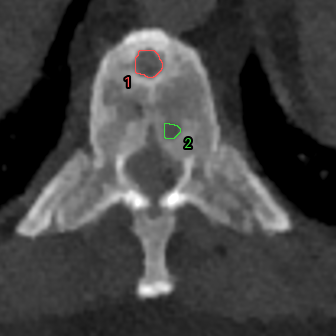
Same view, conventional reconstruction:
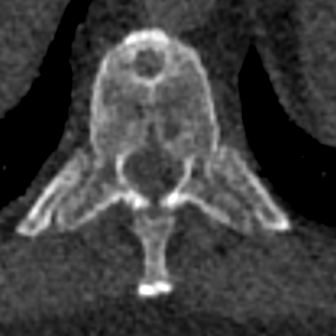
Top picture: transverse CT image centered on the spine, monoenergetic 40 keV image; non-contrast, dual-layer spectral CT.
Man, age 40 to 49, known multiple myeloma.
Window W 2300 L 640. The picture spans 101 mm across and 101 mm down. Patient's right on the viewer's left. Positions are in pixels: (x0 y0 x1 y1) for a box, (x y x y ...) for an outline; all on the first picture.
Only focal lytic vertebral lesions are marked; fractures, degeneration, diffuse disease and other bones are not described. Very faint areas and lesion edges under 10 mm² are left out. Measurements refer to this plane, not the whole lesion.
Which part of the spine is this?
Thoracic spine.
Vertebra: (58 31 251 232).
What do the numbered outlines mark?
1. Osteolytic lesion, 0.8 x 0.8 cm, at (136 51 161 76).
2. Osteolytic lesion, 0.5 x 0.4 cm, at (165 124 179 137).